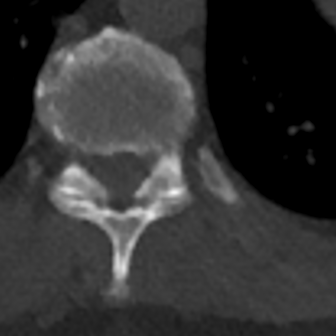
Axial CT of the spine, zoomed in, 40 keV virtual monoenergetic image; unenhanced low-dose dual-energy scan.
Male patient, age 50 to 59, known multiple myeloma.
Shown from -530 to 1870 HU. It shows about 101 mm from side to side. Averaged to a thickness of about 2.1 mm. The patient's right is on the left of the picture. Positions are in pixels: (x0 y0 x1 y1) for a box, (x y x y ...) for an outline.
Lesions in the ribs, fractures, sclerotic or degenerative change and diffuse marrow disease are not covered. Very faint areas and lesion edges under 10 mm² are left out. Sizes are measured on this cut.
Region: thoracic spine.
The slice cuts parts of T10 and T11.
Findings:
No lytic lesion was outlined on this cut.